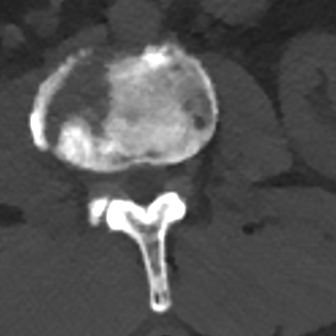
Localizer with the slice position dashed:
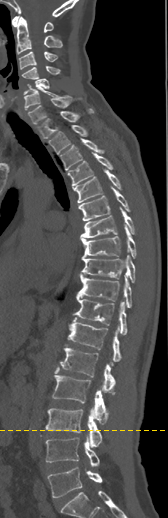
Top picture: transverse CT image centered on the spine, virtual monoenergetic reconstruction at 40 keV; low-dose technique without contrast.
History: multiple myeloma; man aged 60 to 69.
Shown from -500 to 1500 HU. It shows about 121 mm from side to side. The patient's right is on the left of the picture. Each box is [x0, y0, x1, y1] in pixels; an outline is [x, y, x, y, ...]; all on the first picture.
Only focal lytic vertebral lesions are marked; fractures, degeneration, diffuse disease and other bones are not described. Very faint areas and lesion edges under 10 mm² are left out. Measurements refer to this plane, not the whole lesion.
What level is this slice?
Levels in the slice: L3 and L4.
The vertebra's cross-section is at [31, 43, 217, 310].
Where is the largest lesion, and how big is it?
- Osteolytic lesion, 5 by 4 mm, at [194, 116, 204, 126].